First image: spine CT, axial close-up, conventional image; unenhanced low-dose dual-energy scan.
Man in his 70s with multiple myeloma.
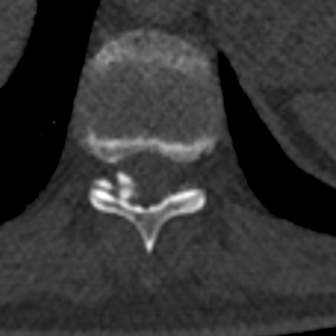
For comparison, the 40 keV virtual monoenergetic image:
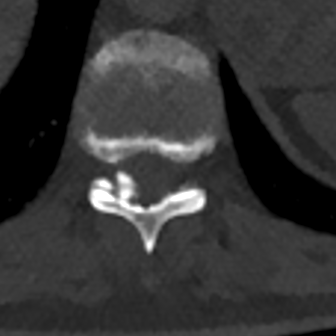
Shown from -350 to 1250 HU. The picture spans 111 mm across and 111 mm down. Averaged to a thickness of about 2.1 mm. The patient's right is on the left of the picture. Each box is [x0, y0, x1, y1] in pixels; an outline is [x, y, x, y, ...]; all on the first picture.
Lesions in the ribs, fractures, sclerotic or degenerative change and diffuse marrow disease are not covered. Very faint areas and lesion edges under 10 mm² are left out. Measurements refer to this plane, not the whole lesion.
Region: thoracic spine.
Lesions:
No lytic lesion was outlined on this cut.